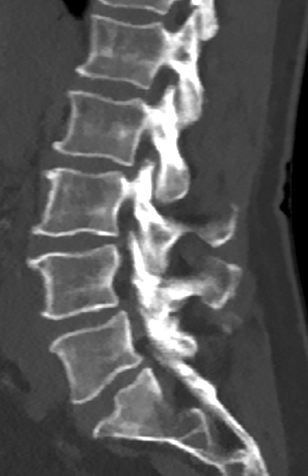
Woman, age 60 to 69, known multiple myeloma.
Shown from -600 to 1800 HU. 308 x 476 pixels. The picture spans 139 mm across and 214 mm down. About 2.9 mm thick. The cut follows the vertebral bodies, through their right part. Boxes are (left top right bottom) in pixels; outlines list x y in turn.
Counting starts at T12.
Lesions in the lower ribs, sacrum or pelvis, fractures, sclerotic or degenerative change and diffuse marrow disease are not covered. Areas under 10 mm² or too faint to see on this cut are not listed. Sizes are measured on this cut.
Sagittal CT reformat of the spine, monoenergetic 40 keV image; unenhanced low-dose dual-energy scan.
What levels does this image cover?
Vertebrae in view: T12 to L5.
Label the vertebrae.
T12: (99 0 218 38)
L1: (76 11 202 122)
L2: (54 87 189 202)
L3: (32 160 235 273)
L4: (28 234 239 322)
L5: (49 312 228 402)
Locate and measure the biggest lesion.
10 x 5 mm focal osteolytic lesion, at (89 180 100 202).
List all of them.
8 x 5 mm focal osteolytic lesion, at (97 25 107 43).
8 x 4 mm focal osteolytic lesion, at (114 29 124 47).
6 x 4 mm focal osteolytic lesion, at (78 100 89 112).
10 x 5 mm focal osteolytic lesion, at (89 180 100 202).